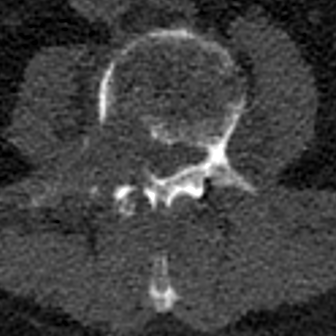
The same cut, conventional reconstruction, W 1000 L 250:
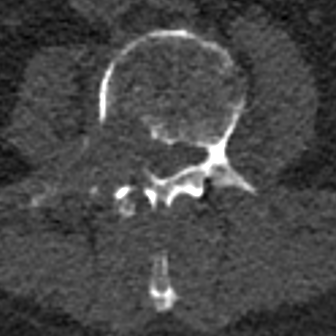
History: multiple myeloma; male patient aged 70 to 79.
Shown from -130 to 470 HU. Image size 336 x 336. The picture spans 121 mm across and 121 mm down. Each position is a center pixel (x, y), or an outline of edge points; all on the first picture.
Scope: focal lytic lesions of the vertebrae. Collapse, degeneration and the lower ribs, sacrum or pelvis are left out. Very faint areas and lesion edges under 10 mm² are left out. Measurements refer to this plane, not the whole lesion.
First image: axial CT slice, enlarged on the vertebra, monoenergetic 120 keV image; unenhanced low-dose dual-energy scan.
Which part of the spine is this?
Lumbar spine.
Level: L3.
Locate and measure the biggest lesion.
30 x 16 mm focal osteolytic lesion, outline (155, 44) (168, 44) (174, 49) (183, 44) (196, 47) (197, 54) (192, 63) (195, 68) (189, 72) (185, 81) (180, 81) (179, 68) (174, 65) (167, 77) (169, 86) (163, 89) (158, 89) (157, 83) (144, 73) (140, 82) (133, 84) (128, 91) (127, 83) (132, 80) (132, 72) (117, 70) (116, 67) (128, 60) (131, 52).
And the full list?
18 x 11 mm focal osteolytic lesion, outline (118, 98) (120, 99) (119, 105) (124, 111) (148, 127) (146, 138) (135, 141) (122, 135) (114, 135) (105, 128) (106, 120) (116, 112) (116, 100).
30 x 16 mm focal osteolytic lesion, outline (155, 44) (168, 44) (174, 49) (183, 44) (196, 47) (197, 54) (192, 63) (195, 68) (189, 72) (185, 81) (180, 81) (179, 68) (174, 65) (167, 77) (169, 86) (163, 89) (158, 89) (157, 83) (144, 73) (140, 82) (133, 84) (128, 91) (127, 83) (132, 80) (132, 72) (117, 70) (116, 67) (128, 60) (131, 52).
11 x 6 mm focal osteolytic lesion, at center (233, 85).